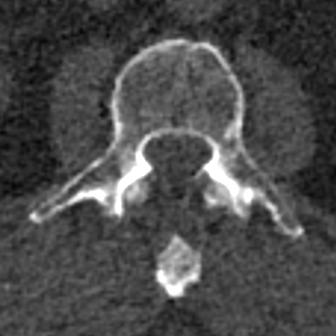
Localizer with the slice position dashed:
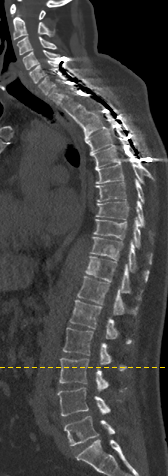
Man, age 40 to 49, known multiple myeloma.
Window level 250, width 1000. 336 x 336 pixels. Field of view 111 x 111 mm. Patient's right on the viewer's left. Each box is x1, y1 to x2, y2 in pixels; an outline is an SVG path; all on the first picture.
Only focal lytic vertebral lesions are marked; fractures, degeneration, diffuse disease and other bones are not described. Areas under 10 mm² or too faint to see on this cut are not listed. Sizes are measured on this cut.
Top picture: axial CT of the spine, zoomed in, conventional image; unenhanced low-dose dual-energy scan.
The slice cuts parts of L2 and L3.
The vertebra's cross-section is at x1=30 y1=40 x2=300 y2=236.
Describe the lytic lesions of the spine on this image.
- 6 by 3 mm focal osteolytic lesion, at x1=172 y1=105 x2=182 y2=123.